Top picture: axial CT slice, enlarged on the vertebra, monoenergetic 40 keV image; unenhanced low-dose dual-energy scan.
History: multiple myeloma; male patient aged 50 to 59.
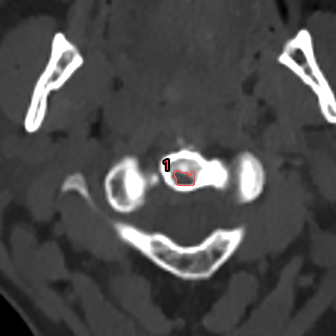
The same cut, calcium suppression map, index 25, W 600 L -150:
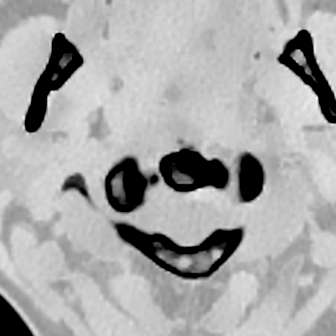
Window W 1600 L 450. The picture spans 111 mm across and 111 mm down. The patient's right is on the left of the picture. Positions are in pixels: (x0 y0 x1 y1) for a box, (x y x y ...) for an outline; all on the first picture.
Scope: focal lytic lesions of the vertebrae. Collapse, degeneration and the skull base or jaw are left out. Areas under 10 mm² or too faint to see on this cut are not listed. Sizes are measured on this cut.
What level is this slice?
Levels in the slice: C1 and C2.
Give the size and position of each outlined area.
1. 7 mm focal osteolytic lesion, at (175 171 193 184).